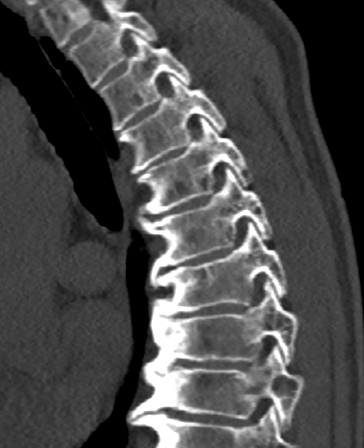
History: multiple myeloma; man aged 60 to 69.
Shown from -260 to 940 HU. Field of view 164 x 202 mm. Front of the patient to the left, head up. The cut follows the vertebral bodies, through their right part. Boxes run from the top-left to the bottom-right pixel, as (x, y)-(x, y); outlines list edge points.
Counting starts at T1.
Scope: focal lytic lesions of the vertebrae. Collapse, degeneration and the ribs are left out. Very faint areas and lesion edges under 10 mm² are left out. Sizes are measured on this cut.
Sagittal CT reformat of the spine, conventional image; low-dose, no contrast.
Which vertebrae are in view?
Vertebrae in view: T1 to T10.
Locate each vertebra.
T1: (40, 0)-(125, 45)
T2: (68, 4)-(156, 86)
T3: (98, 36)-(190, 129)
T4: (120, 77)-(225, 172)
T5: (139, 119)-(249, 213)
T6: (141, 170)-(271, 273)
T7: (150, 224)-(286, 316)
T8: (149, 282)-(297, 369)
T9: (131, 347)-(303, 428)
T10: (135, 407)-(296, 447)
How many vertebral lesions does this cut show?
Five lytic lesions.
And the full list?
- Lytic lesion, 5 mm, at (131, 94)-(141, 104).
- Lytic lesion, 7 mm, at (174, 181)-(187, 194).
- Lytic lesion, 6 mm, at (200, 178)-(206, 189).
- Lytic lesion, 8 mm, at (186, 229)-(203, 242).
- Lytic lesion, 5 mm, at (199, 375)-(210, 385).